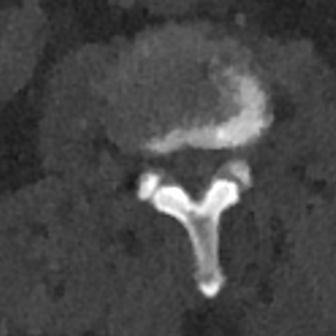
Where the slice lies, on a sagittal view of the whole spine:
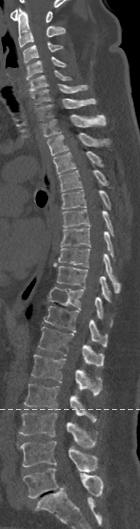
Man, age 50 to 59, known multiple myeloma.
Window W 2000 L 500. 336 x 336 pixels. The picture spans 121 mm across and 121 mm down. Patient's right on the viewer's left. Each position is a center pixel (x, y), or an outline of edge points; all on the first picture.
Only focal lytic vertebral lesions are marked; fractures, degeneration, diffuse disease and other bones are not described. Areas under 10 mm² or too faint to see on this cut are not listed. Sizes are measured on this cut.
First image: transverse CT image centered on the spine, virtual monoenergetic reconstruction at 40 keV; low-dose technique without contrast.
The slice cuts parts of L2 and L3.
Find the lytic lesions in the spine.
No lytic lesion was outlined on this cut.